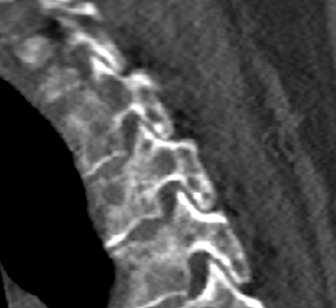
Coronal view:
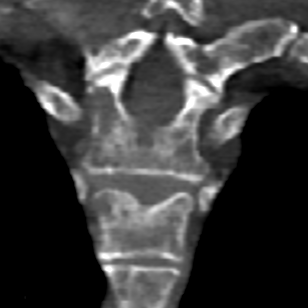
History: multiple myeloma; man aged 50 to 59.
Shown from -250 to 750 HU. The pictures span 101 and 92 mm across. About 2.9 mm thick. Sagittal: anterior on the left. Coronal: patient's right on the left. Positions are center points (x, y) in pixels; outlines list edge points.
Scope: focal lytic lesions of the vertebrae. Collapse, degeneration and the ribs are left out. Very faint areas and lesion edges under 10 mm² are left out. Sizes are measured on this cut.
Sagittal and coronal CT close-ups of one vertebra, conventional image; low-dose, no contrast.
The pictures show the thoracic spine.
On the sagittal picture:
- Lytic lesion, partly visible, seen as 3 separate areas, outline (14, 0) (36, 0) (42, 13) (69, 28) (69, 42) (73, 47) (54, 52) (46, 45) (47, 40) (39, 34) (24, 38) (10, 31) (4, 19) (0, 17) (0, 3) (10, 3), outline (0, 42) (5, 46) (14, 47) (17, 58) (21, 61) (52, 62) (52, 65) (43, 70) (40, 78) (34, 81) (35, 87) (41, 91) (37, 99) (43, 105) (31, 105) (0, 75) and center (88, 23).
- Lytic lesion, 18 x 9 mm, outline (109, 79) (121, 82) (121, 98) (124, 102) (106, 122) (107, 135) (99, 136) (90, 125) (103, 113) (102, 107) (106, 108) (108, 105) (99, 100) (96, 90) (103, 81).
- Lytic lesion, 7 x 6 mm, at center (112, 193).
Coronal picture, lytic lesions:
- Lytic lesion, 6 x 4 mm, at center (205, 64).
- Lytic lesion, 17 x 8 mm, at center (103, 120).
- Lytic lesion, 5 x 4 mm, at center (184, 149).
- Lytic lesion, 18 x 7 mm, seen as 2 separate areas, of which the first was measured, outline (170, 216) (181, 219) (173, 224) (176, 230) (175, 239) (165, 240) (157, 246) (137, 248) (128, 243) (129, 235) (139, 240) (149, 238) (155, 233) (153, 228) (166, 224) and center (104, 204).
- Lytic lesion, 7 x 4 mm, at center (147, 286).
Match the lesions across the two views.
Sagittal center (107, 107) matches coronal center (103, 120); AP 10 mm, transverse 8 mm, craniocaudal 17 mm.